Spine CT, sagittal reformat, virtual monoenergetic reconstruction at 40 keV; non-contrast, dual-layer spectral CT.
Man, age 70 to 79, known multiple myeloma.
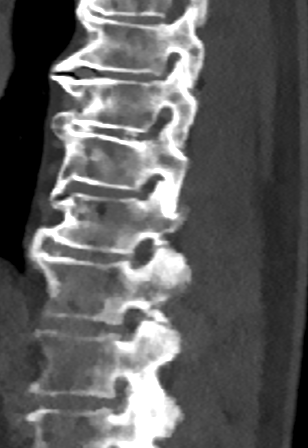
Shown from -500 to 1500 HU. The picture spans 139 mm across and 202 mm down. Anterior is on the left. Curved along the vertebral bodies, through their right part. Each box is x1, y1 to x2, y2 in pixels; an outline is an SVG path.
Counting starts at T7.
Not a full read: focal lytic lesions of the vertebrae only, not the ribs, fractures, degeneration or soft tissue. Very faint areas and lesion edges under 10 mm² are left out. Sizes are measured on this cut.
The image shows T7 to L2.
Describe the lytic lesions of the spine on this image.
Lytic lesion, partly shown, at x1=137 y1=0 x2=146 y2=11. Lytic lesion, 7 mm, at x1=96 y1=202 x2=106 y2=216. 7 mm lytic lesion, at x1=68 y1=301 x2=78 y2=312. 6 mm lytic lesion, at x1=40 y1=335 x2=51 y2=343. 5 mm lytic lesion, at x1=43 y1=431 x2=53 y2=441.
In all, five lytic lesions on this image.